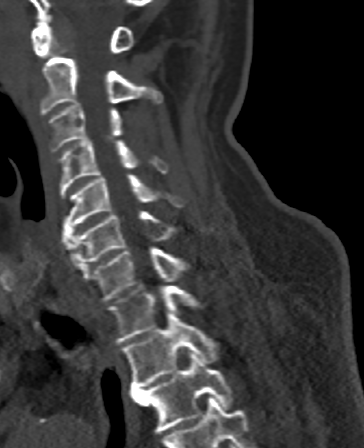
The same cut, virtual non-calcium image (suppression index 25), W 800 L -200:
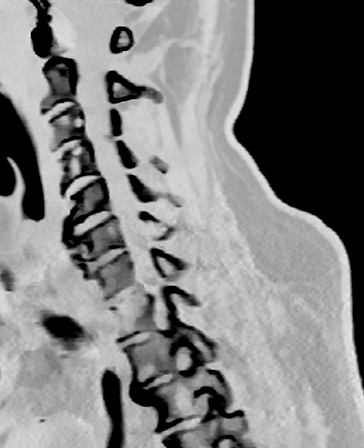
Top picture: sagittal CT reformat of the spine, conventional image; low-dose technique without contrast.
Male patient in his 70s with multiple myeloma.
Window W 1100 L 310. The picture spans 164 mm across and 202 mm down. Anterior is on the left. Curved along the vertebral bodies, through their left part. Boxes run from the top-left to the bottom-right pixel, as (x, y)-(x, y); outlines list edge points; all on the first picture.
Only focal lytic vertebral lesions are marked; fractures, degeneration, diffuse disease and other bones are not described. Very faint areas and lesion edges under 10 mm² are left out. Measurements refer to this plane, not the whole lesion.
The image shows C1 to T4.
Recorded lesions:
- 8 mm lytic lesion, at (70, 159)-(78, 175).
- 4 mm lytic lesion, at (146, 363)-(154, 370).
- 15 mm lytic lesion, at (176, 383)-(193, 415).